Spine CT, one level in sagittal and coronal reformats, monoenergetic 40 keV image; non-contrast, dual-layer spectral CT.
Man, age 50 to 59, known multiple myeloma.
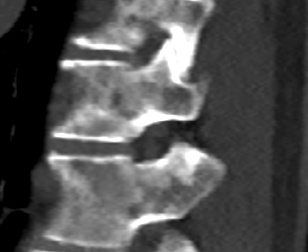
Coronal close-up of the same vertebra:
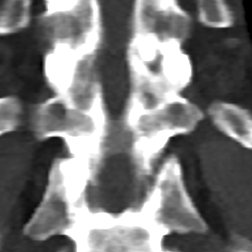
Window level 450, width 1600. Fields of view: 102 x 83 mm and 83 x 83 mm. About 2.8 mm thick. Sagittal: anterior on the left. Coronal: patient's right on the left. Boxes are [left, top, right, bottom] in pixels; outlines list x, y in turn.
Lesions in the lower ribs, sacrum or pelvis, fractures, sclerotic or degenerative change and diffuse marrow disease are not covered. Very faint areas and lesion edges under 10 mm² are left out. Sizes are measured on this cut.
Thoracic and lumbar spine.
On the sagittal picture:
0.5 x 0.4 cm focal osteolytic lesion, at [172, 88, 187, 101].
0.6 x 0.4 cm focal osteolytic lesion, at [127, 203, 142, 218].
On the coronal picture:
- 0.5 x 0.4 cm focal osteolytic lesion, at [52, 104, 64, 116].
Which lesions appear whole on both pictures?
The lesion at [172, 88, 187, 101] (sagittal) is the one at [52, 104, 64, 116] (coronal): 5 mm front to back, 4 mm side to side, 4 mm tall.